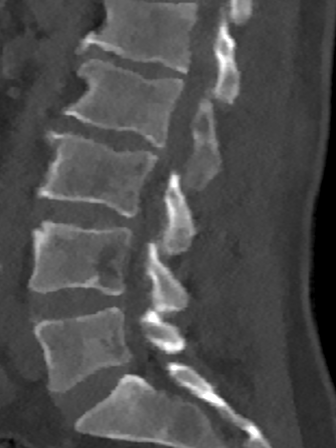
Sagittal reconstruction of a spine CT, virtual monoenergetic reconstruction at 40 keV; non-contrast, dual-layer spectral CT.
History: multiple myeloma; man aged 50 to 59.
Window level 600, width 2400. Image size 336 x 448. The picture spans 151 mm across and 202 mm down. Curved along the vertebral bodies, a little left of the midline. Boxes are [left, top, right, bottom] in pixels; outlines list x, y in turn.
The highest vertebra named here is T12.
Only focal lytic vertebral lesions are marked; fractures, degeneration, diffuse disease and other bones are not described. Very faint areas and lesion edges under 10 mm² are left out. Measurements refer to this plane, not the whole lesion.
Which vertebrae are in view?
The image shows T12 to L5.
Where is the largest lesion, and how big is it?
- 16 by 10 mm osteolytic lesion, at [96, 245, 117, 279].